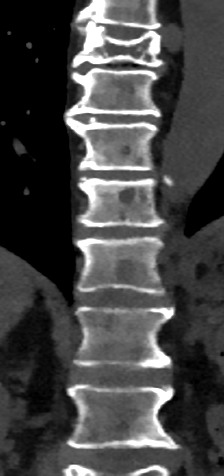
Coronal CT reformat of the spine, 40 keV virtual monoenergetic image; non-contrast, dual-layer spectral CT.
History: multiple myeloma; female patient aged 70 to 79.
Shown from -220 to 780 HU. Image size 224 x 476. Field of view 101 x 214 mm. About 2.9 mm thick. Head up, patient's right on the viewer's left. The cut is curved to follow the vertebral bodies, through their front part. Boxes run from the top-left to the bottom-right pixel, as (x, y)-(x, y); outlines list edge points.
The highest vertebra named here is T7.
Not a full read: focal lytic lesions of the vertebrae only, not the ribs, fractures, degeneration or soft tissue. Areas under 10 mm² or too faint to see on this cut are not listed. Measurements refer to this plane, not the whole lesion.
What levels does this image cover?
Vertebrae in view: T7 to L3.
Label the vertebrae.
T7: (80, 0)-(159, 27)
T8: (73, 23)-(161, 65)
T9: (68, 69)-(159, 115)
T10: (67, 121)-(155, 170)
T11: (78, 179)-(161, 226)
T12: (76, 237)-(163, 292)
L1: (73, 307)-(172, 367)
L2: (67, 386)-(177, 447)
L3: (65, 465)-(168, 475)
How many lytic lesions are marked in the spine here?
Six osteolytic lesions.
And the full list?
Osteolytic lesion, 2.2 x 0.6 cm, seen as 2 separate areas, of which the first was measured, (93, 42)-(140, 57) and (139, 38)-(150, 60).
Osteolytic lesion, 0.9 x 0.5 cm, at (117, 80)-(134, 93).
Osteolytic lesion, 0.5 x 0.4 cm, at (120, 146)-(130, 155).
Osteolytic lesion, 0.8 x 0.7 cm, at (119, 188)-(135, 204).
Osteolytic lesion, 1.1 x 0.8 cm, at (115, 260)-(131, 283).
Osteolytic lesion, partly visible, seen as 2 separate areas, (102, 465)-(144, 475) and (141, 472)-(157, 475).